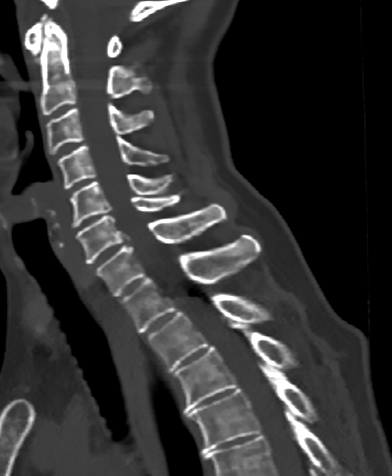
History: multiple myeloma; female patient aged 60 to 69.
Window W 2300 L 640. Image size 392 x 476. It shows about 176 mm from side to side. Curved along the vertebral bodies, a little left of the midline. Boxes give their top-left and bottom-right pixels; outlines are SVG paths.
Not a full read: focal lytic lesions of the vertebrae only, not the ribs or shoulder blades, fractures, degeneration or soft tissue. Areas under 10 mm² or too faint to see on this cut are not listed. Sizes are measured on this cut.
Sagittal CT reformat of the spine, virtual monoenergetic reconstruction at 40 keV; non-contrast, dual-layer spectral CT.
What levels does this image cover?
Levels shown: C1 to T5.
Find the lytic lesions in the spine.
Focal lytic lesion, 7 x 3 mm, at x1=78 y1=199 x2=85 y2=213.
Focal lytic lesion, 7 x 4 mm, at x1=191 y1=386 x2=199 y2=400.
Focal lytic lesion, 6 x 3 mm, at x1=210 y1=421 x2=217 y2=432.